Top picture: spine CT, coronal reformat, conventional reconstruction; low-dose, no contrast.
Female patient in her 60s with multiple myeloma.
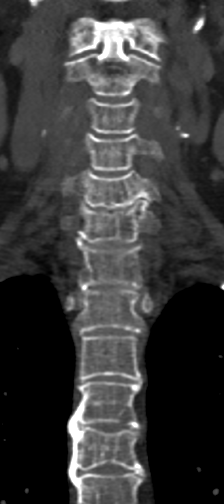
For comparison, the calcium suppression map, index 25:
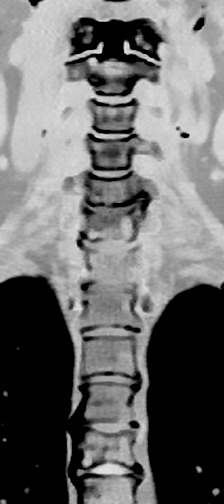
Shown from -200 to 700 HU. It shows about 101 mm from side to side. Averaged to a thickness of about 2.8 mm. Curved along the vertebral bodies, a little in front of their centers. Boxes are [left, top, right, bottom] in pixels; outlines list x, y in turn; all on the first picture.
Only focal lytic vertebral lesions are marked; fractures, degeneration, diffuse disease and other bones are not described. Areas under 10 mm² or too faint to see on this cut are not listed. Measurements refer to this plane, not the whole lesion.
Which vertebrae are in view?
Vertebrae in view: C1 to T5.
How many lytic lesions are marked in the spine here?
Six lytic lesions.
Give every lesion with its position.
18 by 7 mm lytic lesion, at [88, 58, 127, 74].
5 by 3 mm lytic lesion, at [122, 106, 133, 113].
4 by 4 mm lytic lesion, at [119, 156, 127, 164].
10 by 6 mm lytic lesion, at [119, 217, 133, 236].
12 by 7 mm lytic lesion, at [117, 438, 132, 463].
Partly shown lytic lesion, at [100, 497, 112, 503].